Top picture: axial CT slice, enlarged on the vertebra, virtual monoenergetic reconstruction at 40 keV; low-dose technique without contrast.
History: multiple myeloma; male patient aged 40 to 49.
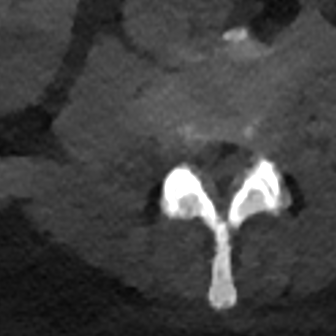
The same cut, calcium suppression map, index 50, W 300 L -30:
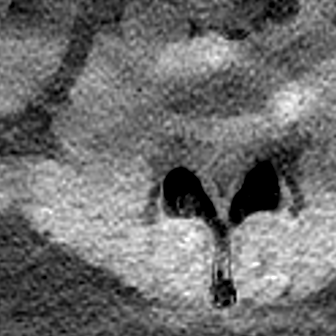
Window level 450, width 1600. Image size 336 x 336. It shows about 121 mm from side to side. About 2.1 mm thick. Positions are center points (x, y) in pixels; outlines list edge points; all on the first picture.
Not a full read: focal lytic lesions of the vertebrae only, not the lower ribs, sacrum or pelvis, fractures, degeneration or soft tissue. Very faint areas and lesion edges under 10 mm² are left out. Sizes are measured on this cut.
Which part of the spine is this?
Region: lumbar spine.
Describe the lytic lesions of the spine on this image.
No lytic lesion was outlined on this cut.